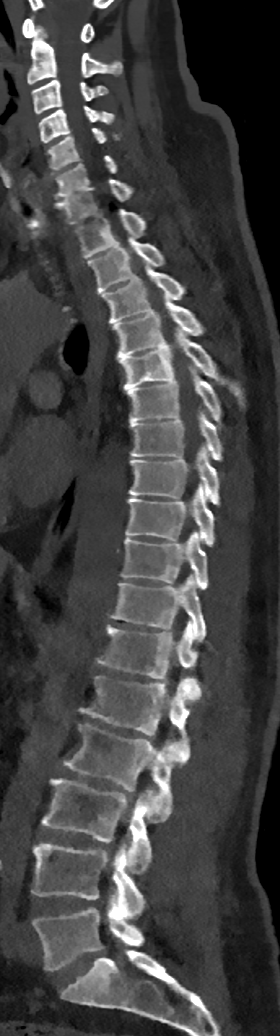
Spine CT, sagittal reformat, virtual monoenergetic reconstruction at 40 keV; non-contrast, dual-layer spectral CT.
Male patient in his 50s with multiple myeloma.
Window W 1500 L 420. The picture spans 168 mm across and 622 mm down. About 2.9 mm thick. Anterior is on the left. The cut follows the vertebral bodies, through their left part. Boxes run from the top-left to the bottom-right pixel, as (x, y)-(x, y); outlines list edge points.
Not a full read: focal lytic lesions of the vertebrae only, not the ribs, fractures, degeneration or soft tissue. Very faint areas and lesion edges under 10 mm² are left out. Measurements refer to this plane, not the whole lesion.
Vertebrae in view: C1 to L5.
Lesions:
Focal lytic lesion, 6 x 4 mm, at (36, 61)-(42, 70). Focal lytic lesion, 5 x 4 mm, at (45, 128)-(51, 134). 8 x 3 mm focal lytic lesion, at (189, 348)-(199, 356). Focal lytic lesion, 6 x 3 mm, at (49, 855)-(56, 861).
Summary: four focal lytic lesions.